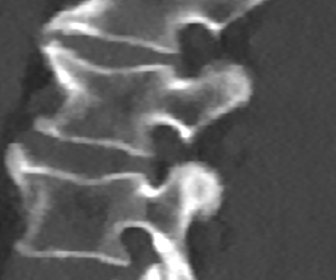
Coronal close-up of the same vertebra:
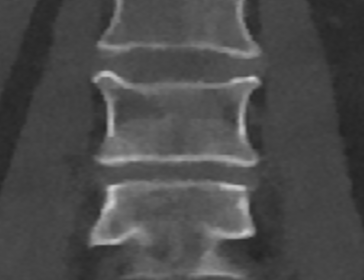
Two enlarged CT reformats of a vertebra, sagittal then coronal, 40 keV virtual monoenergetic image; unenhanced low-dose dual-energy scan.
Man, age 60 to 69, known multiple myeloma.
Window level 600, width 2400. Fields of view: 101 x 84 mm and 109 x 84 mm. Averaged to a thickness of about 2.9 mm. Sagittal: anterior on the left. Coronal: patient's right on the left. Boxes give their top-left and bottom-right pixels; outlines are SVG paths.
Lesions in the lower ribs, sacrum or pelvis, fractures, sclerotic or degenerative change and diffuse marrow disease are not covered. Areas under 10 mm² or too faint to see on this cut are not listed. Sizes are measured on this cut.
Lumbar spine.
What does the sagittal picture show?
| Label | Size on this cut | Position |
|---|---|---|
| osteolytic lesion | 9 by 7 mm | x1=113 y1=89 x2=137 y2=116 |
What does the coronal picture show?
| Finding | Size | Location |
|---|---|---|
| osteolytic lesion | 14 by 6 mm | outline M128 101H138L158 109L139 114L123 112L121 114L128 119L116 123L114 118L119 114L117 108Z |
| osteolytic lesion | 9 by 5 mm | x1=217 y1=101 x2=235 y2=128 |
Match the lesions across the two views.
Sagittal x1=113 y1=89 x2=137 y2=116 matches coronal x1=217 y1=101 x2=235 y2=128; AP 7 mm, transverse 6 mm, craniocaudal 8 mm.